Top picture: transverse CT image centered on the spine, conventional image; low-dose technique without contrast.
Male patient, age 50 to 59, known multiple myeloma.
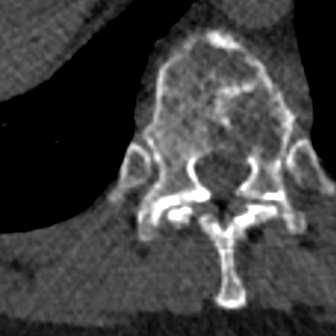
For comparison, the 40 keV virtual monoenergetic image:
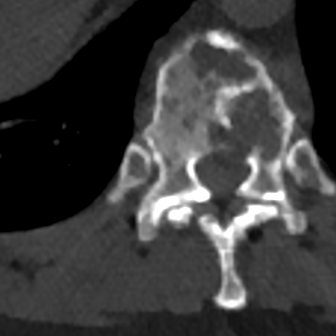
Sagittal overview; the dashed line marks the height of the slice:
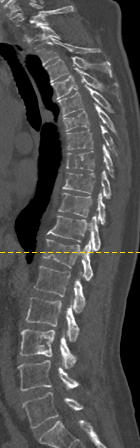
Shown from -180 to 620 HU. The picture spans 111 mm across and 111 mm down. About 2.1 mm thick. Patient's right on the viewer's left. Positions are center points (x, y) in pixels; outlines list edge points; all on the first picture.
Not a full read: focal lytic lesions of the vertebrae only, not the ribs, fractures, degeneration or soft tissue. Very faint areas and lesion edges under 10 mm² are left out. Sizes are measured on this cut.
Levels in the slice: T11 and T12.
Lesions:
6 by 5 mm lytic lesion, at center (170, 104). 6 by 4 mm lytic lesion, at center (190, 122). Lytic lesion, 23 by 12 mm, at center (221, 61). Lytic lesion, 26 by 23 mm, outline (255, 90) (264, 90) (268, 94) (268, 114) (280, 124) (274, 129) (274, 135) (280, 139) (280, 149) (265, 160) (263, 142) (260, 140) (245, 152) (241, 162) (233, 163) (230, 155) (235, 149) (226, 140) (214, 142) (210, 138) (210, 123) (231, 131) (231, 114) (241, 108) (237, 102) (243, 93).
In all, four lytic lesions on this image. Largest: 26 by 23 mm.